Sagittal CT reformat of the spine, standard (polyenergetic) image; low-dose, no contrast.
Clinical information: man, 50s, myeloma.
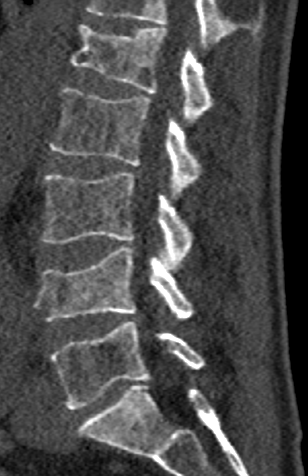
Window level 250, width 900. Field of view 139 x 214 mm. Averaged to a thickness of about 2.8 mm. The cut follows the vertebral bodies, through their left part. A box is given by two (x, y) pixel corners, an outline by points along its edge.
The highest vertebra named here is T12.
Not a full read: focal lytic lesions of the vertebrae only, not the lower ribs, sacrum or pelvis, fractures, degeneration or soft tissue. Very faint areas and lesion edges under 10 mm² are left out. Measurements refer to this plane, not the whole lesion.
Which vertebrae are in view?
Levels shown: T12 to L5.
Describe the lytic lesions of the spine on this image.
Partly shown osteolytic lesion, at (116, 0)-(143, 14).
14 x 8 mm osteolytic lesion, in 2 parts (size of the first), outline (97, 38) (109, 42) (117, 51) (117, 55) (112, 62) (103, 62) (103, 48) (101, 46) (95, 47) (90, 43) (96, 43) and (77, 51)-(92, 62).
9 x 6 mm osteolytic lesion, at (138, 67)-(151, 86).
11 x 6 mm osteolytic lesion, at (72, 98)-(86, 121).
4 x 3 mm osteolytic lesion, at (52, 182)-(59, 190).
9 x 6 mm osteolytic lesion, at (116, 209)-(129, 226).
12 x 6 mm osteolytic lesion, in 2 parts (size of the first), (56, 277)-(69, 302) and (40, 297)-(49, 308).
19 x 15 mm osteolytic lesion, at (91, 342)-(125, 381).